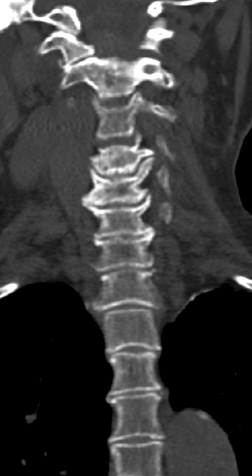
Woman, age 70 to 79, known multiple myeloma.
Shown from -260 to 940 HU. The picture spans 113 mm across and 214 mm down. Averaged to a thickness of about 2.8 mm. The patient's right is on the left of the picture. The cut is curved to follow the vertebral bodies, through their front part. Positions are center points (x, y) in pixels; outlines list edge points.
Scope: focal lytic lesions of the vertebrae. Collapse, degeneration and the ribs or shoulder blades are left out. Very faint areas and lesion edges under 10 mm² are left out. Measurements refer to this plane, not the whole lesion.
Spine CT, coronal reformat, conventional reconstruction; unenhanced low-dose dual-energy scan.
Levels shown: C1 to T5.
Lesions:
5 mm focal osteolytic lesion, at center (121, 189).
Summary: one focal osteolytic lesion.